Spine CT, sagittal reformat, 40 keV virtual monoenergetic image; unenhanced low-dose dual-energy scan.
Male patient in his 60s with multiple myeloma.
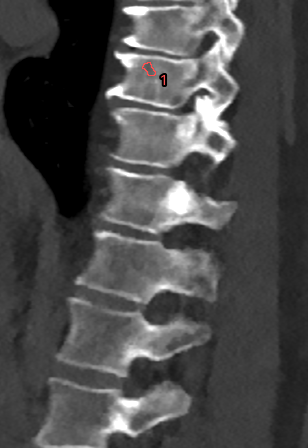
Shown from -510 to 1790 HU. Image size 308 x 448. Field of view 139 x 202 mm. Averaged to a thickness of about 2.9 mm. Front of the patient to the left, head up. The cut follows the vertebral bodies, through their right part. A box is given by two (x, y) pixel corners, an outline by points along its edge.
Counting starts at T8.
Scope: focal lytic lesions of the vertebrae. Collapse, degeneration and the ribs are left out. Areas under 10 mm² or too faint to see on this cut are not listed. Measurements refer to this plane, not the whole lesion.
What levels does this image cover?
Levels shown: T8 to L2.
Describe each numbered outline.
1. Focal lytic lesion, 6 mm, at (143, 63)-(154, 74).